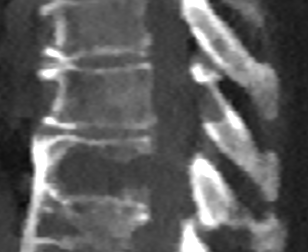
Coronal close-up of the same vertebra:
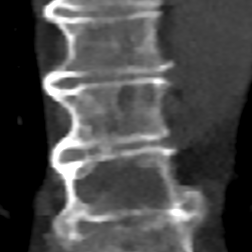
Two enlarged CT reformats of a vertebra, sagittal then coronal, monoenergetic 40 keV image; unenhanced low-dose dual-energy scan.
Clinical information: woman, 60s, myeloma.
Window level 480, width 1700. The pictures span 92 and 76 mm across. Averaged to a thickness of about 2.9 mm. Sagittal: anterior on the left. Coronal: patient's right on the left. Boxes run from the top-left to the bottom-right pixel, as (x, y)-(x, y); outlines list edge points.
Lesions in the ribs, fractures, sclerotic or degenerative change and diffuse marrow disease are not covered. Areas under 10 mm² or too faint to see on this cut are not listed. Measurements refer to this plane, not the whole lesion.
The pictures show the thoracic spine.
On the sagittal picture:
- 9 x 3 mm osteolytic lesion, at (66, 9)-(78, 38).
- 12 x 8 mm osteolytic lesion, at (66, 71)-(92, 110).
- 28 x 15 mm osteolytic lesion, outline (81, 145) (101, 150) (109, 145) (114, 149) (111, 157) (122, 163) (133, 157) (147, 156) (146, 179) (139, 187) (127, 184) (116, 194) (68, 193) (57, 178) (56, 169) (71, 147).
- 13 x 8 mm osteolytic lesion, at (37, 213)-(78, 238).
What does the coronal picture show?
14 x 6 mm osteolytic lesion, in 2 parts (size of the first), outline (109, 112) (115, 113) (118, 119) (126, 123) (113, 131) (102, 130) (93, 134) (91, 126) (81, 121) (85, 116) (97, 115) (101, 117) (100, 124) (103, 126) and (118, 86)-(133, 114).
28 x 14 mm osteolytic lesion, outline (127, 160) (135, 161) (138, 167) (156, 166) (159, 169) (166, 188) (162, 204) (155, 208) (146, 205) (128, 208) (117, 206) (107, 193) (102, 193) (94, 202) (86, 202) (76, 192) (76, 180) (83, 179) (99, 162) (120, 164).
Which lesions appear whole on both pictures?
Sagittal (56, 145)-(148, 194) matches coronal (76, 160)-(166, 208); AP 28 mm, transverse 27 mm, craniocaudal 15 mm.